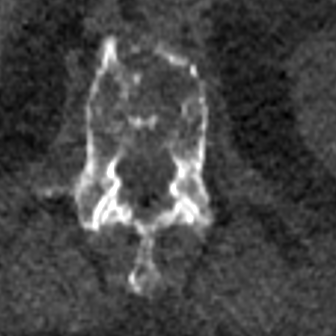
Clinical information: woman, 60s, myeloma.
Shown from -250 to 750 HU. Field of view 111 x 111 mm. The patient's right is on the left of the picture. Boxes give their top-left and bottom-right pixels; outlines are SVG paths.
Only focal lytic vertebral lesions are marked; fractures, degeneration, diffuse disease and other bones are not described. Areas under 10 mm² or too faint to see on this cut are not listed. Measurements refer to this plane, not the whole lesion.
Axial CT of the spine, zoomed in, standard (polyenergetic) image; low-dose technique without contrast.
Region: thoracic and lumbar spine.
Levels in the slice: T12 and L1.
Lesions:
3.5 x 2.3 cm osteolytic lesion, seen as 2 separate areas, of which the first was measured, outline M143 50L157 58L159 71L177 69L194 82L195 87L181 101L179 115L191 121L193 108L201 117L189 140L175 126L153 150L138 144L137 133L153 130L158 117L132 114L129 98L137 93L143 75L128 69L123 60L126 54Z and outline M106 74H111L118 86L116 108L124 113L121 120H110L105 127L116 143L111 153L102 152L96 143L91 126L102 118L101 107L93 106L90 102L99 92V84Z; attenuation near 20 HU.
In all, one osteolytic lesion on this image.